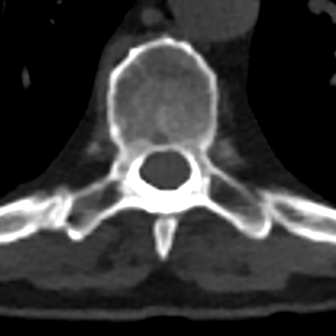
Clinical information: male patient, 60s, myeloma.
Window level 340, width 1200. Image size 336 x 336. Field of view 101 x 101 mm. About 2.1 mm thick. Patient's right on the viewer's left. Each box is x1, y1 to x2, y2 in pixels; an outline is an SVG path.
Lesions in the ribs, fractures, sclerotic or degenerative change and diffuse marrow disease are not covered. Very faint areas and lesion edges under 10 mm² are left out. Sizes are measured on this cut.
Spine CT, axial close-up, monoenergetic 40 keV image; non-contrast, dual-layer spectral CT.
The slice lies in the thoracic spine.
Vertebra: x1=60 y1=39 x2=270 y2=238.
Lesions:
Focal osteolytic lesion, 5 x 4 mm, at x1=152 y1=130 x2=167 y2=144.
Summary: one focal osteolytic lesion.